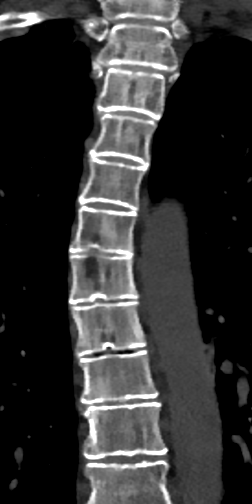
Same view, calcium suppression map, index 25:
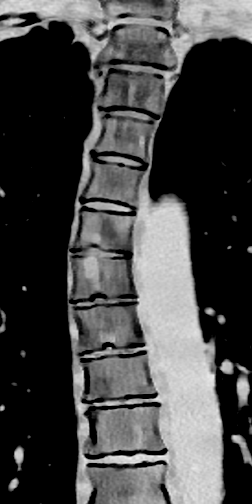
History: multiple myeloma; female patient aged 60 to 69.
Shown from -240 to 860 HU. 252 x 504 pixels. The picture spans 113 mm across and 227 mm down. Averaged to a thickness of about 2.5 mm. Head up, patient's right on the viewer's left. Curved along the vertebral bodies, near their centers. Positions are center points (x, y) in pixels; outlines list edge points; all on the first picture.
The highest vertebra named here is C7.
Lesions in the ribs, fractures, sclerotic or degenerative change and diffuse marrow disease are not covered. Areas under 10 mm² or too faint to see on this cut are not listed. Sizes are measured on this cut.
First image: coronal reconstruction of a spine CT, virtual monoenergetic reconstruction at 40 keV; low-dose, no contrast.
The image shows C7 to T10.
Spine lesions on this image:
Lytic lesion, 6 by 3 mm, at center (94, 186). 9 by 5 mm lytic lesion, at center (90, 235). 15 by 7 mm lytic lesion, at center (90, 272).
In all, three lytic lesions on this image. Largest: 15 by 7 mm.